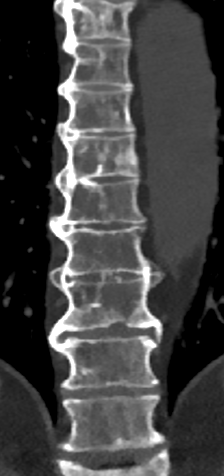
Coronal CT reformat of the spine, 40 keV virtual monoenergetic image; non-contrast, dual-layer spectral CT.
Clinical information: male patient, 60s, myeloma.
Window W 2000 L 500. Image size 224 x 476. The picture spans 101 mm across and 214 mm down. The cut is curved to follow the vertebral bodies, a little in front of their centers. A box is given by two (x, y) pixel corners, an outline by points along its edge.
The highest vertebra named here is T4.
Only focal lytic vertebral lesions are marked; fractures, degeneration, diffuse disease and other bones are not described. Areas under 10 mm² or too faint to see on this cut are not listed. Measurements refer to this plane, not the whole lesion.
Vertebrae in view: T4 to L1.
Levels:
T4: (61, 0)-(133, 42); T5: (63, 42)-(131, 87); T6: (58, 87)-(133, 133); T7: (57, 134)-(138, 179); T8: (50, 180)-(144, 226); T9: (52, 226)-(156, 276); T10: (50, 274)-(162, 336); T11: (50, 337)-(157, 389); T12: (61, 395)-(164, 451); L1: (59, 450)-(168, 475)
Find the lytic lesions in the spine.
- 10 x 6 mm focal lytic lesion, at (109, 10)-(122, 30).
- 10 x 6 mm focal lytic lesion, in 2 parts (size of the first), (76, 65)-(97, 79) and (104, 60)-(114, 71).
- 13 x 11 mm focal lytic lesion, at (73, 104)-(100, 127).
- 14 x 10 mm focal lytic lesion, outline (89, 142) (92, 145) (90, 151) (97, 161) (94, 166) (94, 171) (82, 171) (77, 169) (74, 163) (74, 150) (85, 160) (89, 151).
- 7 x 3 mm focal lytic lesion, at (108, 157)-(115, 171).
- 17 x 14 mm focal lytic lesion, in 2 parts (size of the first), (71, 187)-(101, 219) and (104, 188)-(114, 210).
- 20 x 16 mm focal lytic lesion, in 2 parts (size of the first), (99, 233)-(136, 267) and outline (78, 233) (85, 236) (96, 237) (97, 245) (92, 249) (92, 252) (94, 254) (96, 253) (99, 258) (98, 260) (92, 253) (82, 253) (74, 248) (78, 242) (76, 239) (76, 234).
- 7 x 3 mm focal lytic lesion, at (74, 292)-(81, 306).
- 18 x 13 mm focal lytic lesion, in 2 parts (size of the first), (100, 284)-(138, 314) and (87, 286)-(94, 301).